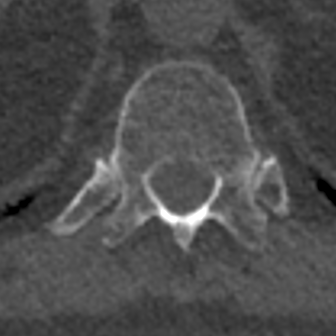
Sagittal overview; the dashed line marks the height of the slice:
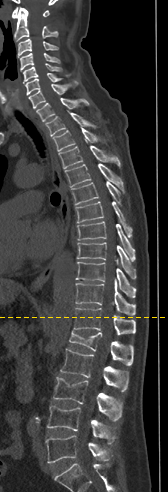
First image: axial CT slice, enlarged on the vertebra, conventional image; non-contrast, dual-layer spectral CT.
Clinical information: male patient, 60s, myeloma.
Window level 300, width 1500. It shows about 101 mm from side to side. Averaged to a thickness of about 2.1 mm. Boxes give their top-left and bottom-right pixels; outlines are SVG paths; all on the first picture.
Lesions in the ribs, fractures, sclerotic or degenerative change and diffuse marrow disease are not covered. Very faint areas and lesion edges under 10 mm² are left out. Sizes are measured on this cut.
This is T12.
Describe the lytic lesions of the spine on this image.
[{"label": "osteolytic lesion", "size": "7 x 6 mm", "location": "x1=122 y1=129 x2=140 y2=152"},
{"label": "osteolytic lesion", "size": "7 x 4 mm", "location": "x1=219 y1=187 x2=236 y2=205"}]